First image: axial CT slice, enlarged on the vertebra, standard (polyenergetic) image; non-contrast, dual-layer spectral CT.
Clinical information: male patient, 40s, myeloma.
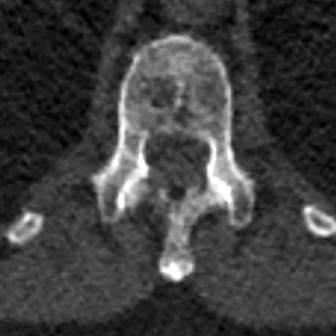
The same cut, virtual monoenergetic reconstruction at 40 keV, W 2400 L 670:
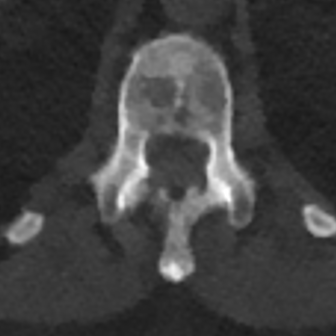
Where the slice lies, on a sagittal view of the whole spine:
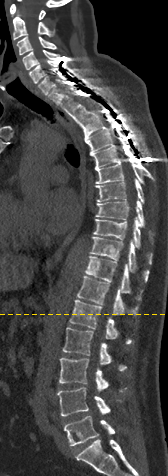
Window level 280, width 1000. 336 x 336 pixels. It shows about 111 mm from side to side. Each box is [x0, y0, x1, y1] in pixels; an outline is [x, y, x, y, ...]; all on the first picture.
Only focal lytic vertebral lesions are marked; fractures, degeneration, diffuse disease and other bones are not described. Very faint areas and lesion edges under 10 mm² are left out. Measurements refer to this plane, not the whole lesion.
The slice cuts parts of T12 and L1.
L1 lies at [92, 33, 253, 227].
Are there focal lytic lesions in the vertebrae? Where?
13 mm lytic lesion, at [142, 76, 174, 106]. 6 mm lytic lesion, at [175, 107, 188, 124].
In all, two lytic lesions on this image. The largest measures 13 mm.